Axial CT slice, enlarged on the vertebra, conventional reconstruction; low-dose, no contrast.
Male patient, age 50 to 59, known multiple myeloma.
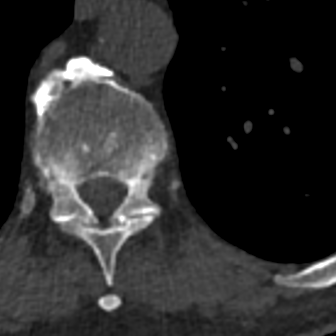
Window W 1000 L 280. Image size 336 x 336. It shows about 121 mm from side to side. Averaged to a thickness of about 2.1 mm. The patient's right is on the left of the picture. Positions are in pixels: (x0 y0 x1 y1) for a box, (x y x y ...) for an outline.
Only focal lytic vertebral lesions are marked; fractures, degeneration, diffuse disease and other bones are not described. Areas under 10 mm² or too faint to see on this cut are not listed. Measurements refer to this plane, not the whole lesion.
Thoracic spine.
The vertebra's cross-section is at (32 59 166 222).
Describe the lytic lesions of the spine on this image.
No focal lytic lesion is marked on this image.